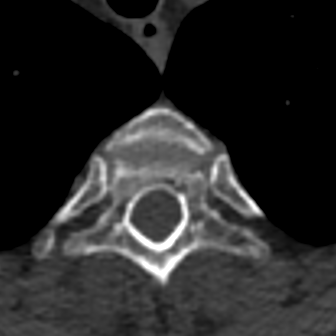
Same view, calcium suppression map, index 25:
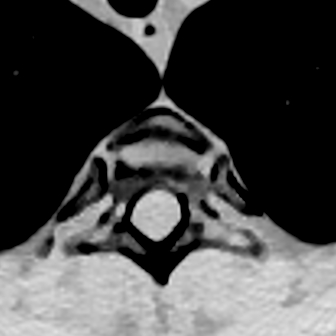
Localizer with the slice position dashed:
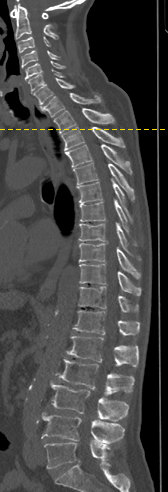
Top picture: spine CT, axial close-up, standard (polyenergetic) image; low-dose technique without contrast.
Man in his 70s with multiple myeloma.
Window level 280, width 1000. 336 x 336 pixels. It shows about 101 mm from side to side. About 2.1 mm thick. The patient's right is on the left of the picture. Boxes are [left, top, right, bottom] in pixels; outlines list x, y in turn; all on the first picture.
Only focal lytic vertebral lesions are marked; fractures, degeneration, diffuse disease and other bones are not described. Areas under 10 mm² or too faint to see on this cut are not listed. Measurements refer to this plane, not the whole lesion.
Levels in the slice: T2 and T3.
T3 lies at [64, 161, 268, 280].
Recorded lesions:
No lytic lesion was outlined on this cut.